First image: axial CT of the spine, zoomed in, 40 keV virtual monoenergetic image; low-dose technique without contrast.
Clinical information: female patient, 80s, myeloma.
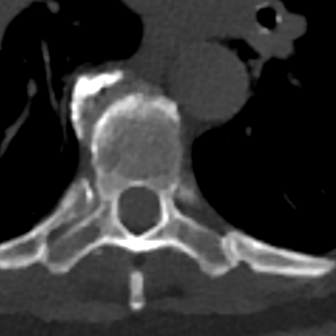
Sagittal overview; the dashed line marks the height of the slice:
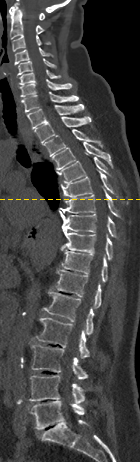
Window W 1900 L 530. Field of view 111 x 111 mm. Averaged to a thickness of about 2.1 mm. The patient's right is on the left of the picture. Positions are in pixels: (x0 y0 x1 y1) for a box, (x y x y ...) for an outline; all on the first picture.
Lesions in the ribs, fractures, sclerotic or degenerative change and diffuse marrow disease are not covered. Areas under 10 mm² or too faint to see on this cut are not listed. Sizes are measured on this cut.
Levels in the slice: T7 and T8.
Vertebra: (44 72 235 274).
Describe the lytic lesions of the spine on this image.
No lytic lesion was outlined on this cut.